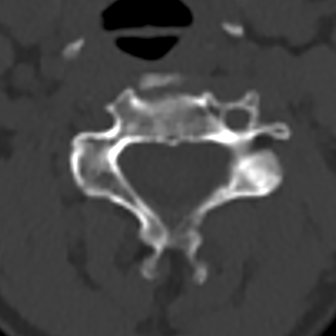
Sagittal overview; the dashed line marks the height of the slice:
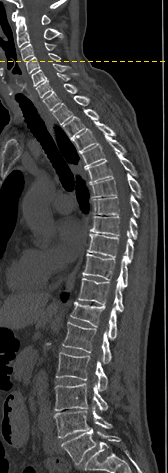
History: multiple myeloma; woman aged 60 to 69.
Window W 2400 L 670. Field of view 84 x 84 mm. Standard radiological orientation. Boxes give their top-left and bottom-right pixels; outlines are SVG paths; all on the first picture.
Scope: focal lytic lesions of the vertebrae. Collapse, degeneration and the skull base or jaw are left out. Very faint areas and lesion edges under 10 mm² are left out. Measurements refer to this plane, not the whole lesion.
First image: axial CT of the spine, zoomed in, monoenergetic 40 keV image; unenhanced low-dose dual-energy scan.
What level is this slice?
This is C4.
C4 lies at x1=70 y1=90 x2=288 y2=281.
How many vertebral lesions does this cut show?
No lytic lesion is recorded on this cut.